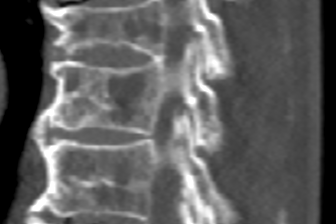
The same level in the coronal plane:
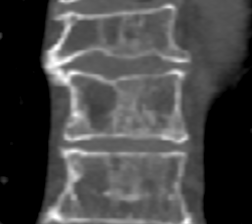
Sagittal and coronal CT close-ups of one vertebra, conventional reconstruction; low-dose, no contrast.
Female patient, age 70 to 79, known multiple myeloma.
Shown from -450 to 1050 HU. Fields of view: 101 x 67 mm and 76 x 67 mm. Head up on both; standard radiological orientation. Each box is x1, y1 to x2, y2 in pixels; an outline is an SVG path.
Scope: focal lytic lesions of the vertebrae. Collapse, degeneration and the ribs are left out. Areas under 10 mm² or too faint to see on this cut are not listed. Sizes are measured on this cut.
Region: thoracic spine.
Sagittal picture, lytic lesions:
| Finding | Size | Location |
|---|---|---|
| focal osteolytic lesion | 1.2 x 0.6 cm | outline M128 18L135 23L143 20L148 24H156L160 30L159 38L155 40L145 31L129 38L125 31V20Z |
| focal osteolytic lesion | 0.7 x 0.4 cm | x1=66 y1=70 x2=78 y2=90 |
| focal osteolytic lesion | 1.6 x 1.1 cm | outline M134 73L143 76V89L134 100V111L130 119L124 124H119L110 114L118 107L109 94V78L127 77Z |
| focal osteolytic lesion | 1.6 x 1.1 cm | in 2 parts (size of the first), outline M125 158L130 164V173L124 187L127 191V205L119 208L114 204H100L93 188L104 186L114 189L115 167Z and outline M70 151L85 152L94 164V170L84 176L70 175L68 181L64 182L63 159Z |
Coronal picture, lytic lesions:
| Finding | Size | Location |
|---|---|---|
| focal osteolytic lesion | 1.4 x 0.8 cm | in 2 parts (size of the first), outline M80 20L95 21L99 38L95 43L62 53L71 29Z and outline M112 18L118 19L119 30L115 42L108 43L103 28Z |
| focal osteolytic lesion | 1.1 x 0.7 cm | in 2 parts (size of the first), outline M148 14L164 16L162 27L167 42L162 48L156 47L151 34L142 29V23Z and x1=123 y1=26 x2=140 y2=37 |
| focal osteolytic lesion | 1.8 x 1.0 cm | outline M79 76L110 86L115 93V102L106 115L109 125L104 131H97L90 125L81 85L74 82Z |
| focal osteolytic lesion | 0.9 x 0.8 cm | outline M168 87L174 90V103L170 111L161 114L151 108L146 99L155 91Z |
| focal osteolytic lesion | 1.7 x 1.0 cm | outline M93 160L98 162L106 174L103 195L109 202V209L104 215L85 211L74 192L75 184L84 176L88 164Z |
| focal osteolytic lesion | 0.7 x 0.4 cm | x1=165 y1=158 x2=177 y2=180 |
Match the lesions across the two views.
The lesion at x1=108 y1=73 x2=143 y2=124 (sagittal) is the one at x1=74 y1=76 x2=115 y2=131 (coronal): 11 mm front to back, 12 mm side to side, 17 mm tall.